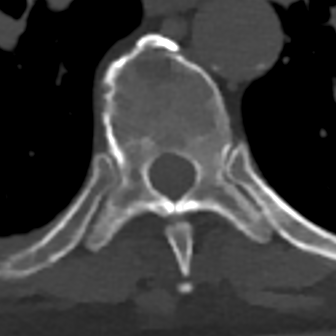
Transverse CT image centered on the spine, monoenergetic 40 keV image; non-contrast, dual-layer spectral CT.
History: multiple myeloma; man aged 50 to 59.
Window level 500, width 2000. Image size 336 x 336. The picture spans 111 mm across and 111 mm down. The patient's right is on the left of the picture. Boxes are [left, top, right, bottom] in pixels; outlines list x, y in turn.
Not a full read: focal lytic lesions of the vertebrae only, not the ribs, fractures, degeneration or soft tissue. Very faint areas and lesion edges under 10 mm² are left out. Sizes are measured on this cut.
Thoracic spine.
Vertebra: [88, 35, 269, 248].
Recorded lesions:
15 x 11 mm focal lytic lesion, outline [151, 48, 159, 49, 159, 54, 170, 60, 170, 68, 175, 73, 174, 79, 169, 82, 162, 79, 156, 82, 139, 76, 133, 64].
Summary: one focal lytic lesion.